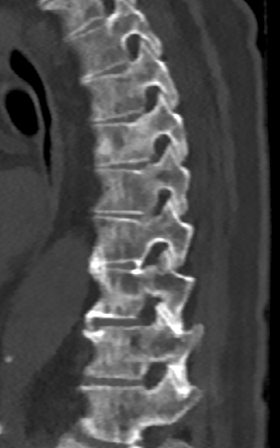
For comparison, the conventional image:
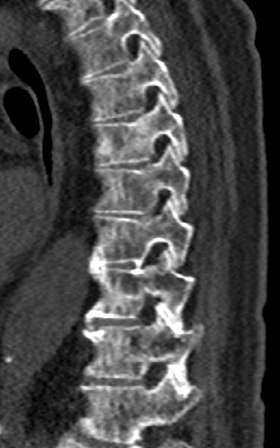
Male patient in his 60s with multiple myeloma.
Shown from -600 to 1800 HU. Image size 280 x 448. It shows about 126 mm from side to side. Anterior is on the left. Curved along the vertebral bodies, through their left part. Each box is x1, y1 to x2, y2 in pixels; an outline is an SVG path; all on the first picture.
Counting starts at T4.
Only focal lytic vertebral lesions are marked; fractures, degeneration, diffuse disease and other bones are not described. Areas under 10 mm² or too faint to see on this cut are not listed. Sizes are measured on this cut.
Top picture: sagittal CT reformat of the spine, 40 keV virtual monoenergetic image; low-dose, no contrast.
Vertebrae in view: T4 to L1.
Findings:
[{"label": "lytic lesion", "size": "7 x 5 mm", "location": "x1=86 y1=6 x2=98 y2=18"},
{"label": "lytic lesion", "size": "13 x 5 mm", "location": "x1=123 y1=180 x2=144 y2=201"},
{"label": "lytic lesion", "size": "7 x 6 mm", "location": "seen as 2 separate areas, of which the first was measured, x1=123 y1=243 x2=137 y2=256 and x1=112 y1=241 x2=120 y2=258"},
{"label": "lytic lesion", "size": "10 x 8 mm", "location": "x1=121 y1=274 x2=139 y2=292"},
{"label": "lytic lesion", "size": "6 x 3 mm", "location": "x1=132 y1=335 x2=139 y2=348"},
{"label": "lytic lesion", "size": "9 x 5 mm", "location": "x1=120 y1=406 x2=138 y2=418"}]